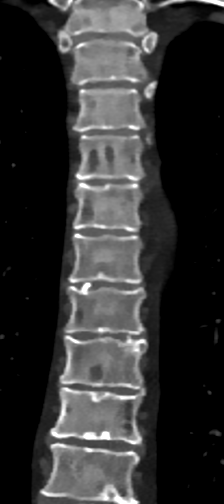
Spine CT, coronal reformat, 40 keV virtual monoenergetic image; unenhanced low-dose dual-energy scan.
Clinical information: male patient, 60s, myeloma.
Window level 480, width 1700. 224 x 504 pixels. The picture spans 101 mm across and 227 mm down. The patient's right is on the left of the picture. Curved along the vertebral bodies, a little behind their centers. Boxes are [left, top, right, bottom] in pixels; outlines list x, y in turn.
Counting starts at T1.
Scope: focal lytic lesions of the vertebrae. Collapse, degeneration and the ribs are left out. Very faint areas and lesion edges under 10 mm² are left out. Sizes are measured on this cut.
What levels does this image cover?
Vertebrae in view: T1 to T10.
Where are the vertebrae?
T1: [66, 0, 147, 35]
T2: [72, 40, 146, 84]
T3: [75, 89, 144, 131]
T4: [77, 135, 144, 179]
T5: [75, 183, 141, 231]
T6: [69, 234, 141, 282]
T7: [66, 287, 145, 334]
T8: [60, 337, 147, 388]
T9: [51, 388, 141, 443]
T10: [40, 444, 139, 503]
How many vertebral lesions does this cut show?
Six lytic lesions.
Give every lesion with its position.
- 10 mm lytic lesion, at [89, 150, 98, 171].
- 8 mm lytic lesion, at [105, 146, 114, 163].
- 5 mm lytic lesion, at [82, 209, 92, 217].
- 5 mm lytic lesion, at [80, 257, 91, 263].
- 9 mm lytic lesion, at [90, 363, 102, 380].
- 9 mm lytic lesion, at [118, 400, 132, 419].